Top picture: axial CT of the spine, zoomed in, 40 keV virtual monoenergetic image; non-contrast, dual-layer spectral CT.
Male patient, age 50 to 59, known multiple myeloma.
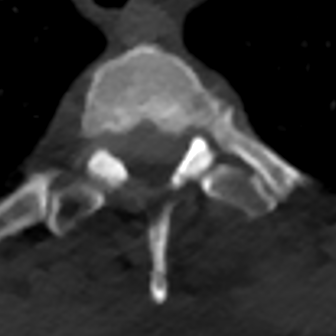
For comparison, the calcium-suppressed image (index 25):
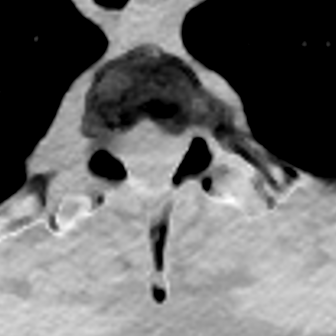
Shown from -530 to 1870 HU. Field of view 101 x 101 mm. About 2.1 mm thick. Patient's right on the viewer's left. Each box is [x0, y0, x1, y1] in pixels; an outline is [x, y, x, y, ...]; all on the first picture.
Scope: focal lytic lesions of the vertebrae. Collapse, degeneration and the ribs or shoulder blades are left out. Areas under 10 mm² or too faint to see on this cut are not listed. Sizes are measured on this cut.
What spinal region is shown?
The slice lies in the thoracic spine.
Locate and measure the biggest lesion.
No focal lytic lesion is marked on this image.